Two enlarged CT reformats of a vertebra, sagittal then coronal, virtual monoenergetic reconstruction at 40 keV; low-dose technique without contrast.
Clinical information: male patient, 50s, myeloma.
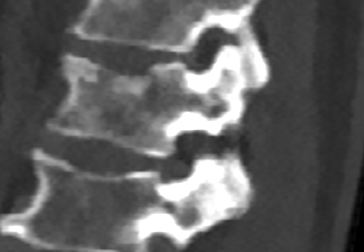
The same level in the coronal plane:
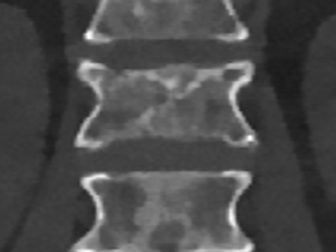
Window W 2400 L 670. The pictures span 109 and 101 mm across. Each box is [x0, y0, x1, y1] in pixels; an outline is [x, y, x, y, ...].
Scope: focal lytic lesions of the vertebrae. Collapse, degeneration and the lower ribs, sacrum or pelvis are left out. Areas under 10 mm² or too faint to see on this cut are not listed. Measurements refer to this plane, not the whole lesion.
The pictures show the thoracic and lumbar spine.
The pictures are centered on L1. Neighbors in view: T12 and L2.
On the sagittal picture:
[{"label": "lytic lesion", "size": "partly shown", "location": "[142, 0, 191, 21]"},
{"label": "lytic lesion", "size": "4 x 4 mm", "location": "[55, 114, 68, 127]"},
{"label": "lytic lesion", "size": "10 x 7 mm", "location": "in 2 parts (size of the first), [143, 80, 167, 113] and outline [117, 106, 124, 107, 122, 116, 126, 123, 137, 125, 130, 134, 125, 135, 120, 129, 111, 128, 112, 124, 107, 122, 104, 116, 105, 108, 112, 110]"},
{"label": "lytic lesion", "size": "partly shown", "location": "outline [63, 176, 71, 178, 65, 194, 77, 199, 77, 208, 91, 204, 89, 182, 127, 180, 135, 183, 138, 193, 153, 197, 143, 212, 123, 219, 111, 233, 114, 242, 130, 246, 131, 251, 102, 249, 92, 241, 74, 245, 66, 242, 65, 233, 58, 230, 37, 234, 32, 227, 34, 217, 55, 194, 50, 189]"}]
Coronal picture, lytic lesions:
[{"label": "lytic lesion", "size": "15 x 7 mm", "location": "outline [118, 108, 132, 113, 123, 128, 115, 128, 112, 122, 108, 122, 99, 126, 96, 135, 87, 133, 90, 126, 98, 120, 100, 112]"},
{"label": "lytic lesion", "size": "8 x 6 mm", "location": "[206, 99, 228, 120]"},
{"label": "lytic lesion", "size": "19 x 13 mm", "location": "in 2 parts (size of the first), [191, 177, 235, 240] and [96, 181, 138, 248]"},
{"label": "lytic lesion", "size": "partly shown", "location": "[150, 231, 182, 251]"}]